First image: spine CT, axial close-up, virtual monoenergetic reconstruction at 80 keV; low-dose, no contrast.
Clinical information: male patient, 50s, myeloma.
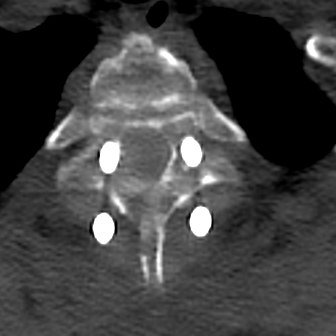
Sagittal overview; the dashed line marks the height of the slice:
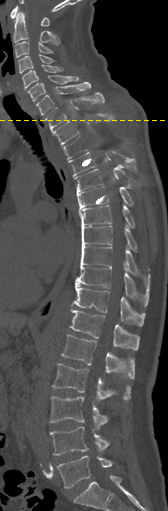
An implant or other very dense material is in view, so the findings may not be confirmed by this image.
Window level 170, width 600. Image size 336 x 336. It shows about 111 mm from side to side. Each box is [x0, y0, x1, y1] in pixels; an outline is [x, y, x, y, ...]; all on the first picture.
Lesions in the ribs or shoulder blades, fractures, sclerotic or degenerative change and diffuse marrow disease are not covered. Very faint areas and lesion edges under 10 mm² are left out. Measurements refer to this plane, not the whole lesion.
The slice cuts parts of T1 and T2.
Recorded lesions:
No focal lytic lesion is marked on this image.